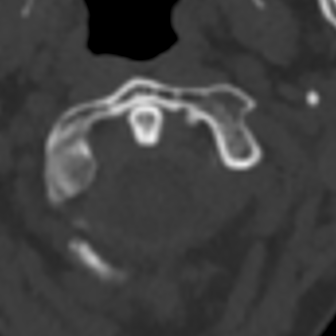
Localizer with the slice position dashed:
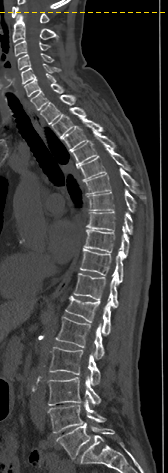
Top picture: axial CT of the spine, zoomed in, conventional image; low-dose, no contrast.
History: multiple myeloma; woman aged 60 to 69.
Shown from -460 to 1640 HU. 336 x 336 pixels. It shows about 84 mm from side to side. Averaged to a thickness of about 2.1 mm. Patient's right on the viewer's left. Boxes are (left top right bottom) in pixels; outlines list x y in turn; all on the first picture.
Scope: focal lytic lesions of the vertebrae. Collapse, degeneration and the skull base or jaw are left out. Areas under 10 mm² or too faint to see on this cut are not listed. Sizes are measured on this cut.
Levels in the slice: C1 and C2.
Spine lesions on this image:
No focal lytic lesion is marked on this image.